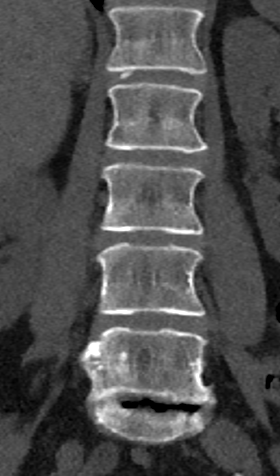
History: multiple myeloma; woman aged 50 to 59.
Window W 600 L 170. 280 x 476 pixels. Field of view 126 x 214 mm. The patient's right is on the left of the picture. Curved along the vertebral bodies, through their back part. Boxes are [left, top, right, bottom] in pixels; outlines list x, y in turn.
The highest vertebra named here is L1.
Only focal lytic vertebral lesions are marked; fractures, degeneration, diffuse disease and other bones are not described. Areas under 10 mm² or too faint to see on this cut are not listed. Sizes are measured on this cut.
Coronal reconstruction of a spine CT, monoenergetic 120 keV image; non-contrast, dual-layer spectral CT.
Vertebrae in view: L1 to L5.
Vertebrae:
L1: [107, 7, 206, 74]; L2: [107, 83, 206, 152]; L3: [101, 164, 203, 233]; L4: [97, 243, 204, 316]; L5: [81, 327, 213, 403]
Lesions:
0.6 x 0.4 cm osteolytic lesion, at [114, 128, 122, 139]. 0.6 x 0.5 cm osteolytic lesion, at [163, 291, 174, 301]. 0.7 x 0.5 cm osteolytic lesion, at [175, 271, 187, 281].
Total: three osteolytic lesions.